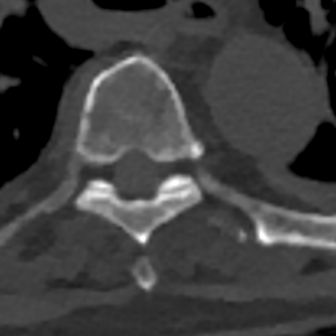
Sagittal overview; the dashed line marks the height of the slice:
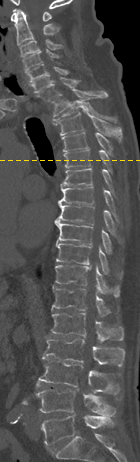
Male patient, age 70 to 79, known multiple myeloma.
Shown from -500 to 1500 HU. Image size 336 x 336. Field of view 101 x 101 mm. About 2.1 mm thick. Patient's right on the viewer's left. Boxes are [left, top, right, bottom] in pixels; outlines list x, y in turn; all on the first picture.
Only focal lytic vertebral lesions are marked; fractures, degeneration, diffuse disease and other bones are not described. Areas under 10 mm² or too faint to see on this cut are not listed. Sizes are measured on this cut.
First image: transverse CT image centered on the spine, virtual monoenergetic reconstruction at 40 keV; non-contrast, dual-layer spectral CT.
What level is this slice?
The slice cuts parts of T4, T5 and T6.
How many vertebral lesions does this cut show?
One lytic lesion.
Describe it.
Lytic lesion, 8 by 6 mm, at [90, 106, 109, 131].